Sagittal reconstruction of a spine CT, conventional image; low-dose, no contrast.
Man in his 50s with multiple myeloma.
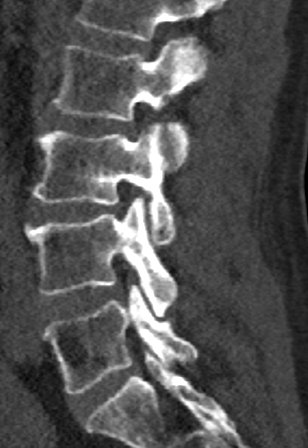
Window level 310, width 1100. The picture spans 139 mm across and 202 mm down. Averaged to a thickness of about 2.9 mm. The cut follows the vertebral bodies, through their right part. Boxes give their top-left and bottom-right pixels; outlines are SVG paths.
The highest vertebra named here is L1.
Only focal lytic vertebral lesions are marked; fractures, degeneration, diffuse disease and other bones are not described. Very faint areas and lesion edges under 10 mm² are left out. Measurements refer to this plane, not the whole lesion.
Vertebrae in view: L1 to L5.
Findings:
Focal lytic lesion, partly shown, at x1=172 y1=0 x2=189 y2=4. 14 x 7 mm focal lytic lesion, in 2 parts (size of the first), x1=95 y1=72 x2=122 y2=86 and x1=73 y1=70 x2=93 y2=85. Focal lytic lesion, 27 x 12 mm, outline M60 327L67 330L69 334L77 336L87 353L102 356L105 366L95 371L91 368L92 360L85 358L84 363L74 368L65 360L58 345V329Z.
Total: three focal lytic lesions.